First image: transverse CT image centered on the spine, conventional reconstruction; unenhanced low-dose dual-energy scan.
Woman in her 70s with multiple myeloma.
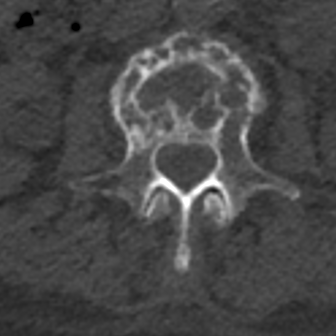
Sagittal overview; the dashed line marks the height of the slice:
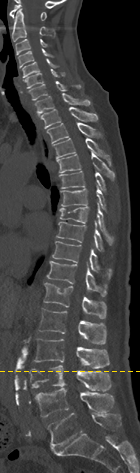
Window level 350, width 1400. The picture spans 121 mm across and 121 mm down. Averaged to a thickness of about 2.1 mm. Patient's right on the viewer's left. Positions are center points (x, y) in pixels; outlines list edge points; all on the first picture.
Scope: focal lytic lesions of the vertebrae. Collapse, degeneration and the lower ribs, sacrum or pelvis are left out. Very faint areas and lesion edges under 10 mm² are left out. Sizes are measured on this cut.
The slice cuts parts of L2 and L3.
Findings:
Osteolytic lesion, 17 mm, seen as 6 separate areas, of which the first was measured, center (191, 85), center (231, 141), center (232, 88), center (205, 115), center (248, 178) and center (190, 42); about 30 HU inside.
In all, one osteolytic lesion on this image.